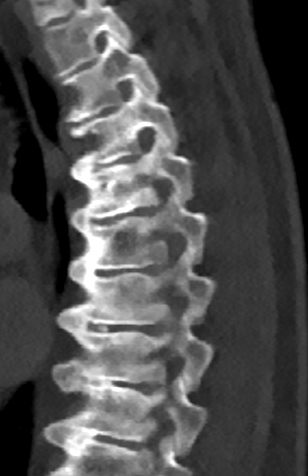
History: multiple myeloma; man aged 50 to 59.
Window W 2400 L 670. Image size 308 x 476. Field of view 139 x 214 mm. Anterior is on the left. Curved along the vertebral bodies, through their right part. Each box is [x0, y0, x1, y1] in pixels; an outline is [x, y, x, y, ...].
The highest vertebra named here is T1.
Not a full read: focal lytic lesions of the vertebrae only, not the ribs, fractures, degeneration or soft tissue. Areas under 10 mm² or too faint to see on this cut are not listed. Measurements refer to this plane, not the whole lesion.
Spine CT, sagittal reformat, virtual monoenergetic reconstruction at 40 keV; non-contrast, dual-layer spectral CT.
Levels shown: T1 to T10.
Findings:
- 0.8 x 0.6 cm focal osteolytic lesion, at [73, 27, 86, 43].